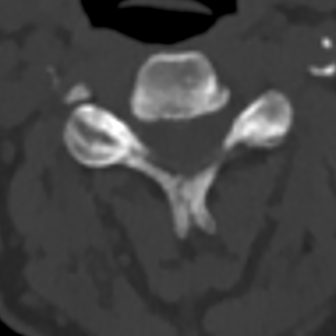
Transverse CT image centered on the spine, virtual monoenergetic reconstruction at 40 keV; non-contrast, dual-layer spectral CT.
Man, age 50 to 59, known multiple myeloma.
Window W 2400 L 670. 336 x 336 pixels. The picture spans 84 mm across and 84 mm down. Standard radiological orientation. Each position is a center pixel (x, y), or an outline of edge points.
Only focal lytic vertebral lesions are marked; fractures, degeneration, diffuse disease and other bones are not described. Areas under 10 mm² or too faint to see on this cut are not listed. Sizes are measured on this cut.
Region: cervical spine.
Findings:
No lytic lesion was outlined on this cut.